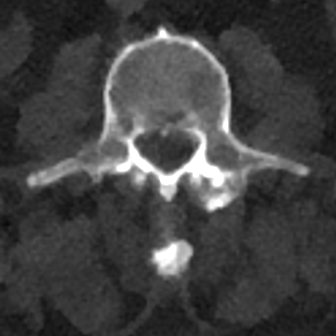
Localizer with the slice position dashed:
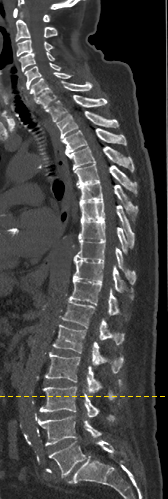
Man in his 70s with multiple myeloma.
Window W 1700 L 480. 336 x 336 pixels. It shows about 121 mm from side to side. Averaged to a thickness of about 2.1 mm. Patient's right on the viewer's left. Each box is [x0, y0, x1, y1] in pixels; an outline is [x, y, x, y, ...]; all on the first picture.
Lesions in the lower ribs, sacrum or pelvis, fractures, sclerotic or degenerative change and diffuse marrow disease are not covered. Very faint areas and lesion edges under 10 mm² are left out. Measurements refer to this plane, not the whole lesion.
First image: axial CT of the spine, zoomed in, monoenergetic 40 keV image; low-dose, no contrast.
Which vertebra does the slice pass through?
The slice cuts parts of L2 and L3.
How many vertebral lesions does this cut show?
One lytic lesion.
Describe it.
- Lytic lesion, 0.6 x 0.4 cm, at [120, 117, 132, 133].